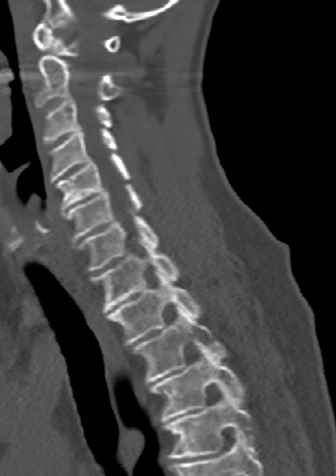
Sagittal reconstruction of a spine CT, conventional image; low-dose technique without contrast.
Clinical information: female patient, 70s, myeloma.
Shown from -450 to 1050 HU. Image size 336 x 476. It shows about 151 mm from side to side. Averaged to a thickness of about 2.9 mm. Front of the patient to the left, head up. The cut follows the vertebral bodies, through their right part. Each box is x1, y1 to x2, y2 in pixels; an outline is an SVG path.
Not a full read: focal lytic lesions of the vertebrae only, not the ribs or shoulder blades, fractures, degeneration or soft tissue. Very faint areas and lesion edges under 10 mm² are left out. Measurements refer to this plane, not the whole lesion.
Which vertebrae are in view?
Vertebrae in view: C1 to T6.
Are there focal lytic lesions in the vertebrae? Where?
9 x 5 mm focal osteolytic lesion, at x1=194 y1=328 x2=209 y2=343.